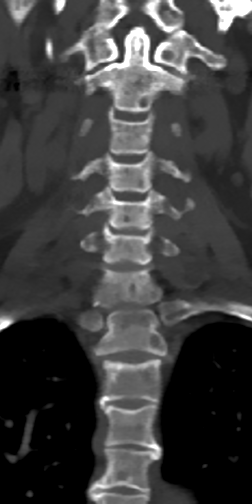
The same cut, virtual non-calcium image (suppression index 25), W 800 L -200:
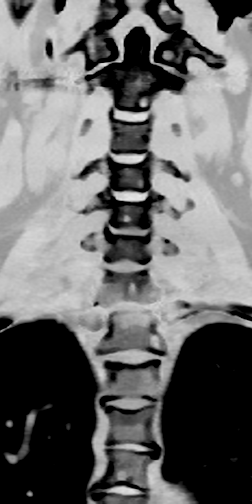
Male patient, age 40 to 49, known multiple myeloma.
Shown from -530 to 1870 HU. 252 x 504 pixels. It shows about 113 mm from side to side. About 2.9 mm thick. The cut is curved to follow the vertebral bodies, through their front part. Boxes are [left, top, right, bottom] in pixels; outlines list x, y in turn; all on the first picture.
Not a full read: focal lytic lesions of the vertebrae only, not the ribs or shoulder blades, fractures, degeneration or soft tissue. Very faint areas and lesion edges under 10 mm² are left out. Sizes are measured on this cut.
First image: coronal CT reformat of the spine, 40 keV virtual monoenergetic image; unenhanced low-dose dual-energy scan.
Vertebrae in view: C1 to T5.
Vertebrae:
C1: [70, 24, 225, 73]; C2: [84, 27, 184, 111]; C3: [81, 111, 180, 153]; C4: [74, 153, 189, 192]; C5: [81, 188, 194, 228]; C6: [81, 226, 178, 263]; C7: [94, 269, 162, 307]; T1: [96, 309, 166, 355]; T2: [100, 360, 160, 402]; T3: [103, 405, 158, 448]; T4: [92, 449, 157, 490]; T5: [92, 493, 147, 503]
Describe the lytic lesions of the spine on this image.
Focal lytic lesion, 0.6 x 0.4 cm, at [150, 336, 159, 346].
Focal lytic lesion, 0.5 x 0.3 cm, at [142, 370, 149, 379].
Focal lytic lesion, 0.4 x 0.3 cm, at [118, 472, 125, 479].